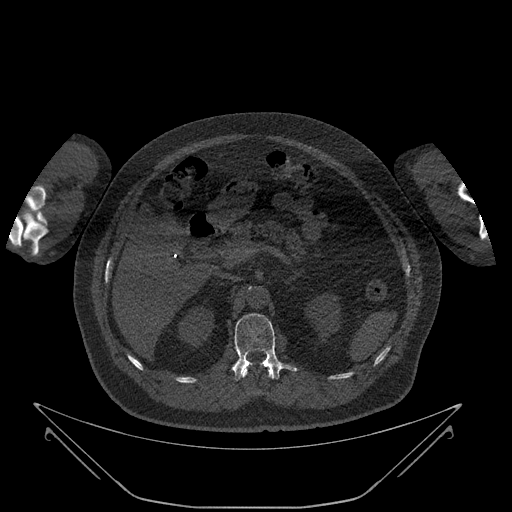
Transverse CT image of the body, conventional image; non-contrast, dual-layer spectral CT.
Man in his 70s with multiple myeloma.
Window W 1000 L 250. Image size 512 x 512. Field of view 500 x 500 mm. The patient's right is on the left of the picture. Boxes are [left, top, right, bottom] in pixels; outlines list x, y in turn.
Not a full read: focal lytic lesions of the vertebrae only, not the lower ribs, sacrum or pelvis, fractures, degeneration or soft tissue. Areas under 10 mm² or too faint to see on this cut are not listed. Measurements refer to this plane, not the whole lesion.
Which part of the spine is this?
Lumbar spine.
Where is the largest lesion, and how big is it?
No focal lytic lesion is marked on this image.